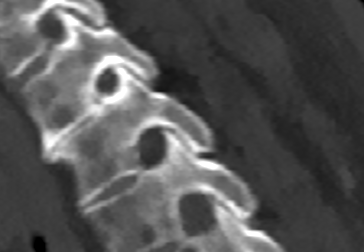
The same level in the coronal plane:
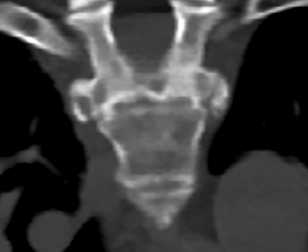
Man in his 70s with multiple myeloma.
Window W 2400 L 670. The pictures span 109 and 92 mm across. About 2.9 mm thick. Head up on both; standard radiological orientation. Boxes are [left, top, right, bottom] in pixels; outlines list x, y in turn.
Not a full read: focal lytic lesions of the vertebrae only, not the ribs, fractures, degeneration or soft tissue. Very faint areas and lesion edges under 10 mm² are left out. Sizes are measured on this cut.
Sagittal and coronal CT close-ups of one vertebra, virtual monoenergetic reconstruction at 40 keV; non-contrast, dual-layer spectral CT.
Region: thoracic spine.
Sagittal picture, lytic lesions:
6 x 5 mm focal osteolytic lesion, at [56, 108, 74, 123]. Focal osteolytic lesion, 7 x 6 mm, outline [94, 139, 100, 142, 99, 157, 89, 157, 81, 151, 84, 141]. Focal osteolytic lesion, 5 x 3 mm, at [101, 209, 113, 223]. 6 x 3 mm focal osteolytic lesion, at [142, 225, 153, 243].
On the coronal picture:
6 x 3 mm focal osteolytic lesion, at [145, 79, 164, 90]. 8 x 5 mm focal osteolytic lesion, outline [183, 120, 193, 122, 192, 133, 185, 138, 174, 138, 172, 134].
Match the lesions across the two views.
The lesion at [81, 139, 100, 157] (sagittal) is the one at [172, 120, 194, 138] (coronal): 6 mm front to back, 7 mm side to side, 6 mm tall.